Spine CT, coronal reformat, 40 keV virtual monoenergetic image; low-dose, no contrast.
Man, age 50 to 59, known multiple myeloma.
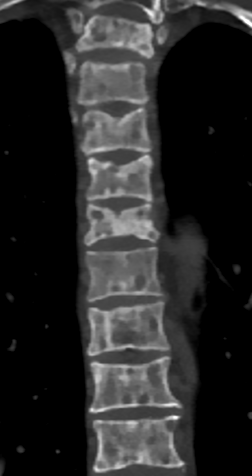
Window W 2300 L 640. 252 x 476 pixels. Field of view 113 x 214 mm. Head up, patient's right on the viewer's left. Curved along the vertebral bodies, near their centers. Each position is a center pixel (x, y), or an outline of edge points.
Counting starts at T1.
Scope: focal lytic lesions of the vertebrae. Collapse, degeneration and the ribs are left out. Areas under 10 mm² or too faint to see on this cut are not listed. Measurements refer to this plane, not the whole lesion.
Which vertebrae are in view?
Vertebrae in view: T1 to T10.
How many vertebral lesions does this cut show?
13 focal osteolytic lesions.
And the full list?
- 14 mm focal osteolytic lesion, in 2 parts (size of the first), center (130, 12) and center (140, 3).
- 8 mm focal osteolytic lesion, at center (98, 34).
- 5 mm focal osteolytic lesion, at center (89, 125).
- 9 mm focal osteolytic lesion, at center (135, 130).
- 16 mm focal osteolytic lesion, at center (106, 179).
- 6 mm focal osteolytic lesion, at center (134, 179).
- 6 mm focal osteolytic lesion, at center (97, 215).
- 7 mm focal osteolytic lesion, at center (139, 281).
- 19 mm focal osteolytic lesion, at center (130, 333).
- 7 mm focal osteolytic lesion, at center (153, 323).
- 10 mm focal osteolytic lesion, in 3 parts (size of the first), center (153, 374), center (142, 398) and center (126, 399).
- 6 mm focal osteolytic lesion, at center (110, 449).
- 6 mm focal osteolytic lesion, in 2 parts (size of the first), center (171, 426) and center (153, 440).